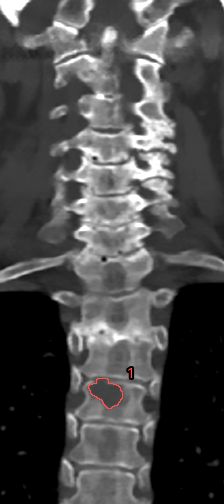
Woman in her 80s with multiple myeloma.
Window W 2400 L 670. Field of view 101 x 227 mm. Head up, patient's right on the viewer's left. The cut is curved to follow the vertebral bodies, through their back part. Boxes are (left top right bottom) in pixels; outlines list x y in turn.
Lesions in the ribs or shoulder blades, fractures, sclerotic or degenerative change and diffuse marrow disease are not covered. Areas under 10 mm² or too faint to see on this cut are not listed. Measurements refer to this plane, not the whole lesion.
Coronal reconstruction of a spine CT, 40 keV virtual monoenergetic image; unenhanced low-dose dual-energy scan.
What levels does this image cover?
Vertebrae in view: C1 to T6.
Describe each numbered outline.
1. 16 mm lytic lesion, outline (98 379 106 379 108 384 115 385 119 388 121 397 116 404 108 407 101 398 91 392 89 386 96 384).